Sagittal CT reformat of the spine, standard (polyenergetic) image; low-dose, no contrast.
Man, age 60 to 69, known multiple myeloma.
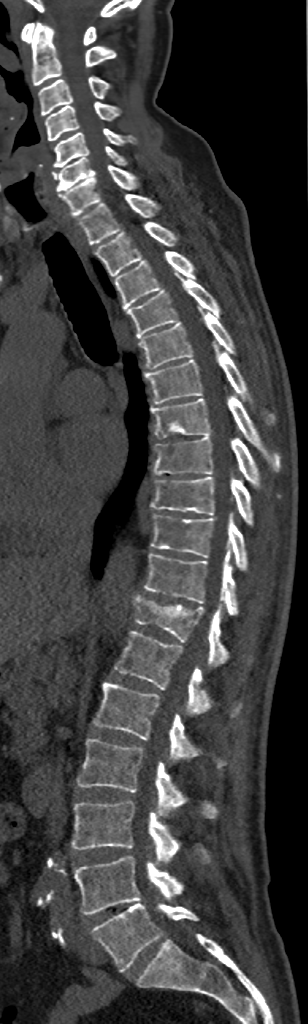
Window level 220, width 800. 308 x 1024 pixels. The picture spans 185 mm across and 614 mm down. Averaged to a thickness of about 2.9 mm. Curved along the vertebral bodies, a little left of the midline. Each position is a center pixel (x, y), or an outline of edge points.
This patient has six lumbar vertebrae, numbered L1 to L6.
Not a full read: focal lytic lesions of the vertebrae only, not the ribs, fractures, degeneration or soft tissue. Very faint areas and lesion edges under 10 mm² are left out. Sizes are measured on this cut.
The image shows C1 to L6.
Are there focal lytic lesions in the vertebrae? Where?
| Finding | Size | Location |
|---|---|---|
| lytic lesion | 7 mm | center (41, 59) |
| lytic lesion | 4 mm | center (67, 149) |
| lytic lesion | 9 mm | center (76, 200) |
| lytic lesion | 7 mm | center (170, 449) |